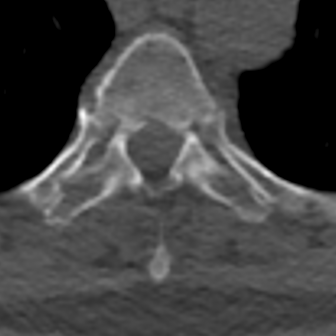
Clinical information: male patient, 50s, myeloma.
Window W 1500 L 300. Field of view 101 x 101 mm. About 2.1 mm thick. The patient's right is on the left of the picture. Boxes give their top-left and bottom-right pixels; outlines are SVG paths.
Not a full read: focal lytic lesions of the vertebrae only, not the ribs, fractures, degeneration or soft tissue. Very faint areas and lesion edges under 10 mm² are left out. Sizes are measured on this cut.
Axial CT slice, enlarged on the vertebra, conventional reconstruction; unenhanced low-dose dual-energy scan.
The slice lies in the thoracic spine.
Lesions:
No focal lytic lesion is marked on this image.